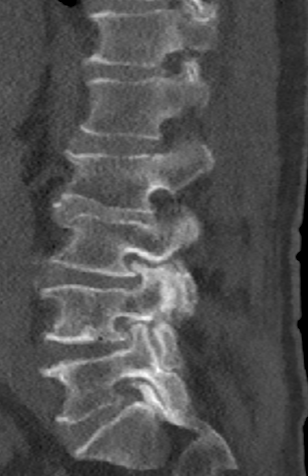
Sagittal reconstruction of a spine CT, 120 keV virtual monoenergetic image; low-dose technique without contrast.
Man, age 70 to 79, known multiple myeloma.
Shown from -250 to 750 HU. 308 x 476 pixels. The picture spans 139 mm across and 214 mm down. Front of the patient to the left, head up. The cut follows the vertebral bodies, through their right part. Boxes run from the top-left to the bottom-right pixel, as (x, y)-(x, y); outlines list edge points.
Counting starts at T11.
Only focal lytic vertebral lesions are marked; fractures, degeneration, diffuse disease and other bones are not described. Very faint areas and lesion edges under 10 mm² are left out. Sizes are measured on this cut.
The image shows T11 to L5.
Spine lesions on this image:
0.8 x 0.5 cm focal lytic lesion, at (140, 236)-(156, 248).
Total: one focal lytic lesion.